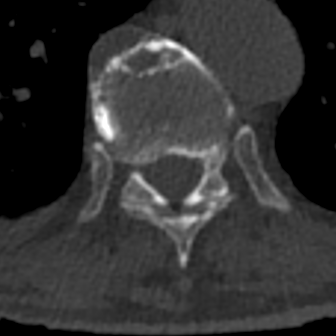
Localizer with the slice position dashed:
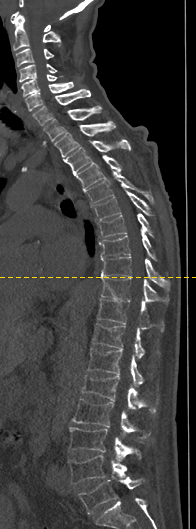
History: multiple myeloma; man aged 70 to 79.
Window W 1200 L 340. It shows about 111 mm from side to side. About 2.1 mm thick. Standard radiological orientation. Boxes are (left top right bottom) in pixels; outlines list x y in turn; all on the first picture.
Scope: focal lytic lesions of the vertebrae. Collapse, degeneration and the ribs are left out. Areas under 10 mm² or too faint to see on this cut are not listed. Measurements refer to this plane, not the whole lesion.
Top picture: axial CT of the spine, zoomed in, monoenergetic 80 keV image; unenhanced low-dose dual-energy scan.
The slice cuts parts of T9 and T10.
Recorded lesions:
Focal lytic lesion, 10 x 6 mm, at (128 51 156 71).
In all, one focal lytic lesion on this image.